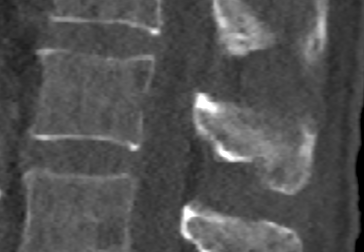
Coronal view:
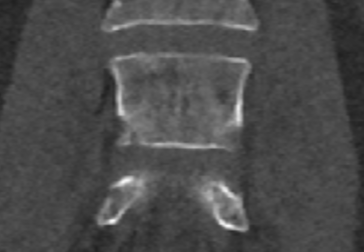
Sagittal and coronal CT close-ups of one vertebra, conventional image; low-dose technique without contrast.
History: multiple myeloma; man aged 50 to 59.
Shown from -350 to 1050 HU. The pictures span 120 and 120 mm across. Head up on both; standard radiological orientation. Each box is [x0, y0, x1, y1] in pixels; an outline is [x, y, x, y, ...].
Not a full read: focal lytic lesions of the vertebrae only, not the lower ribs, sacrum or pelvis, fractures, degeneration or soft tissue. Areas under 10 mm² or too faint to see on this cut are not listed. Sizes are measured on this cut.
Region: lumbar spine.
Centered on L3. Also in view: L2 and L4.
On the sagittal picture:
Focal lytic lesion, 6 x 3 mm, at [101, 111, 109, 128].
Focal lytic lesion, 6 x 4 mm, at [134, 68, 147, 86].
Focal lytic lesion, 12 x 8 mm, at [98, 219, 124, 248]; mean about 50 HU.
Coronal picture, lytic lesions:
- Focal lytic lesion, 11 x 6 mm, at [146, 65, 179, 84]; mean about 30 HU.
- Focal lytic lesion, 6 x 4 mm, at [216, 87, 228, 103].
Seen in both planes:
Sagittal [134, 68, 147, 86] matches coronal [146, 65, 179, 84]; AP 4 mm, transverse 11 mm, craniocaudal 6 mm.